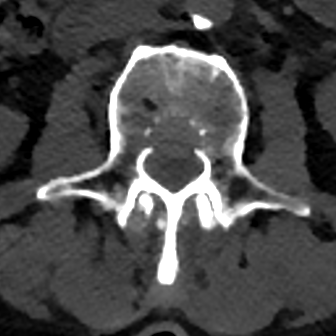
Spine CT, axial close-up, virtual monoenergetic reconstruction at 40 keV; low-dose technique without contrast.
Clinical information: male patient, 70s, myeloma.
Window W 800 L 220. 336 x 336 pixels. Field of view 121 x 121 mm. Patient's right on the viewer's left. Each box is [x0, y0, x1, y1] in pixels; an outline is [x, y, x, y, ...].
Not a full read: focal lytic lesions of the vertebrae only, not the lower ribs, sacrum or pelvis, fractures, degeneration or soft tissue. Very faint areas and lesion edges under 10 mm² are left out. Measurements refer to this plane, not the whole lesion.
The slice lies in the lumbar spine.
The slice cuts parts of L2 and L3.
Findings:
14 mm lytic lesion, at [160, 117, 196, 147].
In all, one lytic lesion on this image.